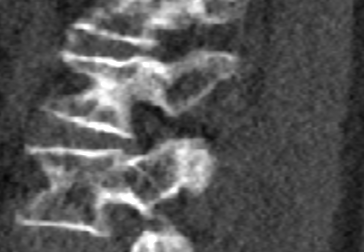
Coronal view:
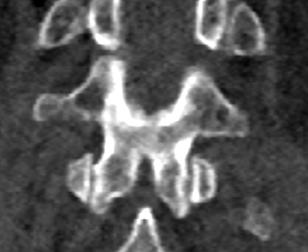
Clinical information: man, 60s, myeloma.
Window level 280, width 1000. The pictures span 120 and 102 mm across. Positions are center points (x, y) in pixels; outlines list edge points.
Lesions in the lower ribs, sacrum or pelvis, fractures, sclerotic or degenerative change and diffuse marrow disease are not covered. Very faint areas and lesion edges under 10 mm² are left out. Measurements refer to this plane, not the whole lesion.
Two enlarged CT reformats of a vertebra, sagittal then coronal, conventional reconstruction; low-dose technique without contrast.
Thoracic and lumbar spine.
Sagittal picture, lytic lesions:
| Label | Size on this cut | Position |
|---|---|---|
| focal osteolytic lesion | 11 x 8 mm | center (129, 23) |
| focal osteolytic lesion | 13 x 7 mm | center (185, 86) |
| focal osteolytic lesion | 14 x 8 mm | center (77, 202) |
| focal osteolytic lesion | 5 x 4 mm | center (155, 171) |
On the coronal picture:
| Label | Size on this cut | Position |
|---|---|---|
| focal osteolytic lesion | 8 x 6 mm | center (89, 96) |
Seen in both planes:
The lesion at center (185, 86) (sagittal) is the one at center (89, 96) (coronal): 12 mm front to back, 8 mm side to side, 9 mm tall.